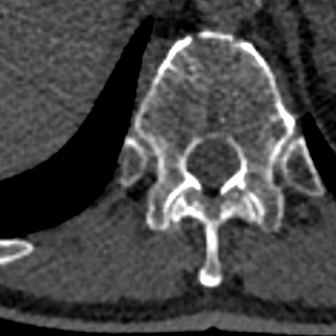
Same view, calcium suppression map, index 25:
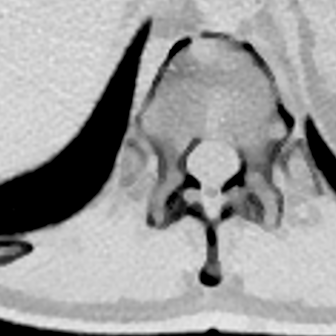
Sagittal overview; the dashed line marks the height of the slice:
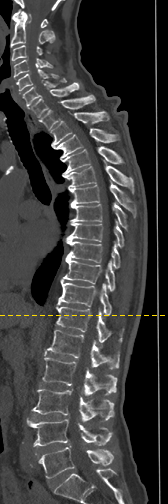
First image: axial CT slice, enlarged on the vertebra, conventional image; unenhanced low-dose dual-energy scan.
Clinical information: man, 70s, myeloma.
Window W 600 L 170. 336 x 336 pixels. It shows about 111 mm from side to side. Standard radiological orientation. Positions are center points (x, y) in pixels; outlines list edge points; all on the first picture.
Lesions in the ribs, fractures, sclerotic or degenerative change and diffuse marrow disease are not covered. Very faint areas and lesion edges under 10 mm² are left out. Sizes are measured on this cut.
Levels in the slice: T11 and T12.
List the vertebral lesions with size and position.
[{"label": "osteolytic lesion", "size": "1.0 x 0.8 cm", "location": "center (205, 51)", "density": "mean about 60 HU"},
{"label": "osteolytic lesion", "size": "0.5 x 0.4 cm", "location": "center (277, 130)"}]